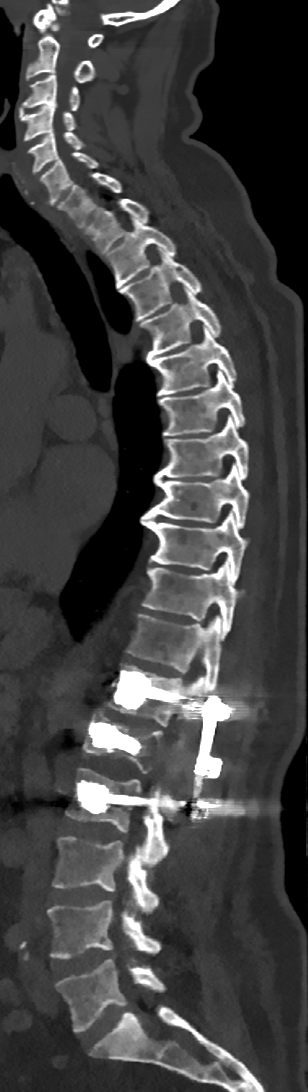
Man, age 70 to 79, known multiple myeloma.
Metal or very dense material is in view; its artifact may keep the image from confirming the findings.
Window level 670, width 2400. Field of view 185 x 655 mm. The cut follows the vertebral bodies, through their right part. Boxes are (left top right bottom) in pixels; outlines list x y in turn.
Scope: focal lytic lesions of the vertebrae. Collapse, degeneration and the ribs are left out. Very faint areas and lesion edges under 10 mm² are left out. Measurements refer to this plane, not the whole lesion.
Spine CT, sagittal reformat, monoenergetic 40 keV image; low-dose technique without contrast.
Vertebrae in view: C1 to L5.
Levels:
C1: (34 5 103 47); C2: (26 35 93 82); C3: (24 74 79 110); C4: (19 105 74 140); C5: (29 131 80 172); C6: (41 153 98 204); C7: (57 172 121 227); T1: (84 199 148 252); T2: (106 218 175 287); T3: (120 251 201 319); T4: (142 291 220 357); T5: (146 328 235 394); T6: (159 372 245 434); T7: (158 417 248 478); T8: (144 465 248 528); T9: (142 511 245 581); T10: (143 560 238 635); T11: (127 615 223 692); T12: (113 666 202 726); L1: (83 720 162 773); L2: (65 769 176 864); L3: (52 838 157 911); L4: (47 902 160 958); L5: (55 960 165 1031)
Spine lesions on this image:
- Osteolytic lesion, 8 x 6 mm, at (70 196 79 206).
- Osteolytic lesion, 6 x 4 mm, at (188 400 196 407).
- Osteolytic lesion, 13 x 8 mm, at (181 490 197 509).